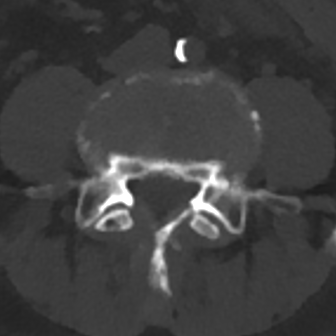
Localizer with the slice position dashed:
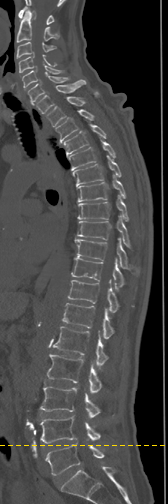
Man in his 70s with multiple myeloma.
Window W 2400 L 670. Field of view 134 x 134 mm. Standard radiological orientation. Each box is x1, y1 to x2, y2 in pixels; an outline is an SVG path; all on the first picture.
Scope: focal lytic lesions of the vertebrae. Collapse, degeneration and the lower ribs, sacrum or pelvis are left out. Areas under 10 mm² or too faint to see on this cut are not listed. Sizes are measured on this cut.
Top picture: spine CT, axial close-up, virtual monoenergetic reconstruction at 40 keV; low-dose technique without contrast.
The slice cuts parts of L4 and L5.
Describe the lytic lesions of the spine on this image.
No lytic lesion is recorded on this cut.